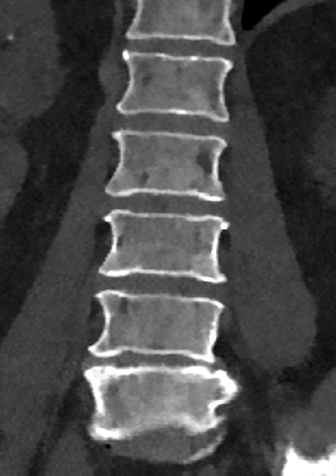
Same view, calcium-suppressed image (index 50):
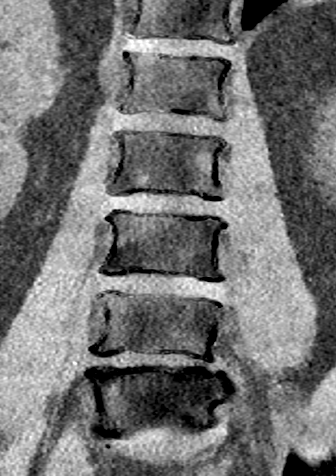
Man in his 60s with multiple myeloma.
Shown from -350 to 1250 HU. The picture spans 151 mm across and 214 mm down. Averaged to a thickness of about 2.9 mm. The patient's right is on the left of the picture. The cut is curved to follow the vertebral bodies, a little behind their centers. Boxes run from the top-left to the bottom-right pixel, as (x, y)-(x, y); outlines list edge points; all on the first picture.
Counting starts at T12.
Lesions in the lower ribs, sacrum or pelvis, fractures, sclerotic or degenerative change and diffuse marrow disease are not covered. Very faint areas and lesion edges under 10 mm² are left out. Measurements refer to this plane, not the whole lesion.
Top picture: coronal reconstruction of a spine CT, monoenergetic 40 keV image; low-dose, no contrast.
Levels shown: T12 to L5.
Levels:
T12: (127, 0)-(235, 44); L1: (116, 51)-(232, 121); L2: (105, 131)-(226, 201); L3: (99, 210)-(226, 282); L4: (90, 290)-(223, 362); L5: (86, 366)-(236, 437)
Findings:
5 x 3 mm focal lytic lesion, at (142, 76)-(150, 85).
8 x 3 mm focal lytic lesion, at (210, 91)-(217, 109).
6 x 3 mm focal lytic lesion, at (140, 172)-(148, 184).
12 x 6 mm focal lytic lesion, at (197, 148)-(211, 175).
6 x 4 mm focal lytic lesion, at (119, 298)-(127, 311).